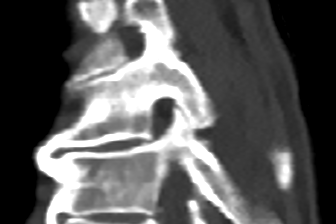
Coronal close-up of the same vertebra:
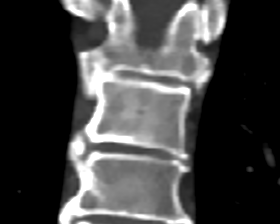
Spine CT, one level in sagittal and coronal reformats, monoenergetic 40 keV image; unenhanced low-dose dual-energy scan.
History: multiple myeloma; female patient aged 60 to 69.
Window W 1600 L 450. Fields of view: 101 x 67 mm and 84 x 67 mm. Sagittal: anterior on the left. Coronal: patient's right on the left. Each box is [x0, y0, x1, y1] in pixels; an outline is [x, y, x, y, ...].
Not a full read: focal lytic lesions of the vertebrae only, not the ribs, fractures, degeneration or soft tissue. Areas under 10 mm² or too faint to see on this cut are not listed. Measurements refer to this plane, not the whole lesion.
Thoracic spine.
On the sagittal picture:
No lytic lesion is recorded on this cut.
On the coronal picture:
No focal lytic lesion is marked on this image.